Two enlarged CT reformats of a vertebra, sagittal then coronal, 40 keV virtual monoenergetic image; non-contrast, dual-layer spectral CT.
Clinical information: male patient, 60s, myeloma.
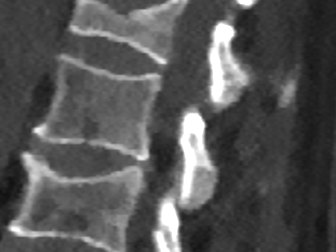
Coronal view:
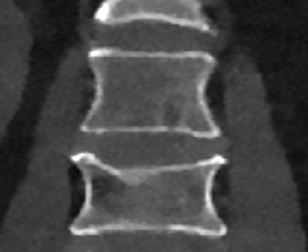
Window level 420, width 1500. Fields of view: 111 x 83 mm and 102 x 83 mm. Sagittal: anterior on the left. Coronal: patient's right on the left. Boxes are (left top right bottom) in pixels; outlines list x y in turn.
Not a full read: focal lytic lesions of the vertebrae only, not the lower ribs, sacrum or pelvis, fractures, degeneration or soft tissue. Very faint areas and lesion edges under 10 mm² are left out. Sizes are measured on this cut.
Region: lumbar spine.
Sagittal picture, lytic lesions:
Focal lytic lesion, 8 x 5 mm, at (82 117 98 141).
Focal lytic lesion, 10 x 6 mm, seen as 2 separate areas, of which the first was measured, outline (43 199 53 199 58 205 48 217 36 224 32 216 37 213) and (64 211 87 230).
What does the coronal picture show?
- Focal lytic lesion, 8 x 4 mm, at (165 104 178 128).
- Focal lytic lesion, 13 x 10 mm, at (92 177 126 207).
- Focal lytic lesion, 5 x 4 mm, at (190 186 202 198).
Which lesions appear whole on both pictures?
The lesion at (82 117 98 141) (sagittal) is the one at (165 104 178 128) (coronal): 5 mm front to back, 4 mm side to side, 8 mm tall.